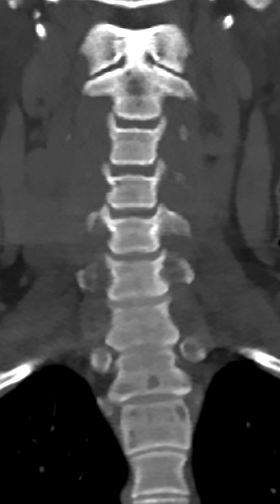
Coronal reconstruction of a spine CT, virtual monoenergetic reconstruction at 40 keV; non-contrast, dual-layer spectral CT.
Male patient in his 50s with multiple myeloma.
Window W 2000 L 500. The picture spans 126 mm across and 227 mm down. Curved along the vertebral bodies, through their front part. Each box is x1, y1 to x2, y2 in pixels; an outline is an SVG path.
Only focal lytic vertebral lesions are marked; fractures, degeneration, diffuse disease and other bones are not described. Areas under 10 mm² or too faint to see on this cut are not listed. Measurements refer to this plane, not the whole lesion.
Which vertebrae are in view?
The image shows C1 to T4.
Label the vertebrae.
C1: x1=84 y1=23 x2=185 y2=72; C2: x1=84 y1=47 x2=193 y2=119; C3: x1=107 y1=115 x2=165 y2=165; C4: x1=103 y1=163 x2=163 y2=208; C5: x1=88 y1=206 x2=189 y2=253; C6: x1=77 y1=252 x2=193 y2=300; C7: x1=105 y1=302 x2=178 y2=349; T1: x1=108 y1=348 x2=189 y2=401; T2: x1=120 y1=400 x2=191 y2=453; T3: x1=131 y1=451 x2=187 y2=496; T4: x1=134 y1=498 x2=187 y2=503
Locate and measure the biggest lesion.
8 mm osteolytic lesion, at x1=129 y1=78 x2=143 y2=95.
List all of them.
- 8 mm osteolytic lesion, at x1=129 y1=78 x2=143 y2=95.
- 6 mm osteolytic lesion, at x1=147 y1=376 x2=158 y2=388.
- 6 mm osteolytic lesion, at x1=175 y1=406 x2=185 y2=418.